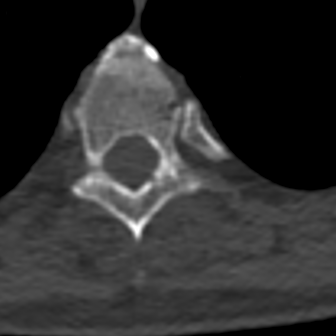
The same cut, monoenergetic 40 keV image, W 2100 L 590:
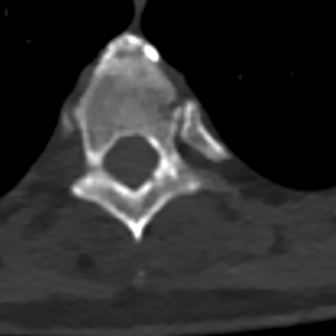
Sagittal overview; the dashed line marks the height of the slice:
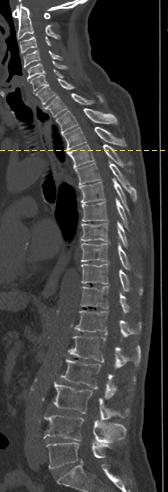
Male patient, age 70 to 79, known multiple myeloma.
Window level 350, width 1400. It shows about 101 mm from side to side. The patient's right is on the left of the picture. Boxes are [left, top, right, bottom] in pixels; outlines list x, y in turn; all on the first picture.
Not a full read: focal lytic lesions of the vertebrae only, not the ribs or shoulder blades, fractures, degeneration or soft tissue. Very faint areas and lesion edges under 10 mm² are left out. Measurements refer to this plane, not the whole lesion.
First image: spine CT, axial close-up, standard (polyenergetic) image; non-contrast, dual-layer spectral CT.
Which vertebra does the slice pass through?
This is T4.
T4 lies at [70, 56, 212, 236].
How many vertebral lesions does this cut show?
One osteolytic lesion.
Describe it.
Osteolytic lesion, 7 x 5 mm, at [158, 101, 176, 119].